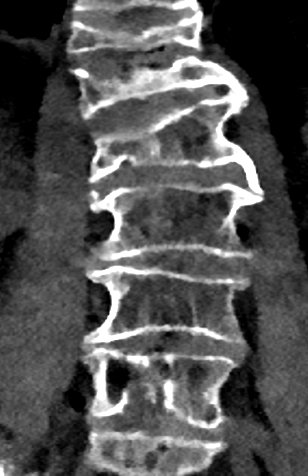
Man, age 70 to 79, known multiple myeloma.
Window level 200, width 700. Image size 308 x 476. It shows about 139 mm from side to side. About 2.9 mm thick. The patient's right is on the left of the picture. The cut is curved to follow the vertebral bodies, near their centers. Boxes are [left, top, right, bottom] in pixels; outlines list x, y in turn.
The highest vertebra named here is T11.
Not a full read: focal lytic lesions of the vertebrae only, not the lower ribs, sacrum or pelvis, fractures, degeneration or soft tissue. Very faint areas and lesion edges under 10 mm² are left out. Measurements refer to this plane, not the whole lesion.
Coronal CT reformat of the spine, 40 keV virtual monoenergetic image; low-dose, no contrast.
Levels shown: T11 to L5.
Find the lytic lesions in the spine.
| Label | Size on this cut | Position |
|---|---|---|
| lytic lesion | 0.7 x 0.5 cm | [86, 86, 98, 100] |
| lytic lesion | 1.0 x 0.6 cm | [182, 66, 200, 78] |
| lytic lesion | 1.4 x 0.5 cm | [108, 142, 139, 154] |
| lytic lesion | 1.8 x 1.3 cm | [180, 117, 209, 156] |
| lytic lesion | 4.9 x 2.3 cm | outline [217, 193, 225, 193, 228, 202, 228, 213, 215, 217, 221, 221, 223, 232, 217, 234, 226, 237, 224, 242, 129, 242, 127, 235, 144, 233, 139, 228, 127, 227, 126, 218, 148, 207, 148, 202, 161, 199, 163, 195] |
| lytic lesion | 2.8 x 1.6 cm | outline [124, 275, 128, 279, 150, 279, 153, 282, 152, 288, 154, 293, 142, 297, 137, 309, 137, 320, 133, 328, 126, 327, 125, 323, 120, 320, 118, 328, 115, 329, 114, 320, 121, 306, 121, 299, 130, 287, 126, 279, 121, 279] |
| lytic lesion | 2.0 x 1.5 cm | seen as 2 separate areas, of which the first was measured, [106, 359, 139, 403] and [155, 360, 169, 370] |
| lytic lesion | 1.2 x 0.9 cm | [186, 364, 207, 388] |